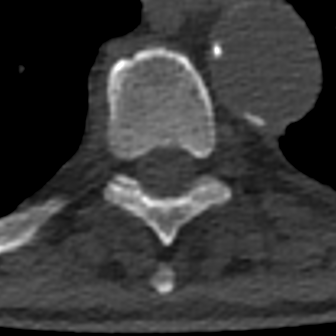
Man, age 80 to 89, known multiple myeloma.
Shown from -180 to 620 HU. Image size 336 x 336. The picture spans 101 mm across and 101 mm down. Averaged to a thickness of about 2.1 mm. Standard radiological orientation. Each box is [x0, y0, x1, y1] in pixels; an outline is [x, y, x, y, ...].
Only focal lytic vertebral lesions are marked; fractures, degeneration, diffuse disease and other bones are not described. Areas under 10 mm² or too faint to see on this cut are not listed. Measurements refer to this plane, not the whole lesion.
Axial CT slice, enlarged on the vertebra, 80 keV virtual monoenergetic image; non-contrast, dual-layer spectral CT.
Region: thoracic spine.
Vertebra: [104, 48, 230, 244].
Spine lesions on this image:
No focal lytic lesion is marked on this image.